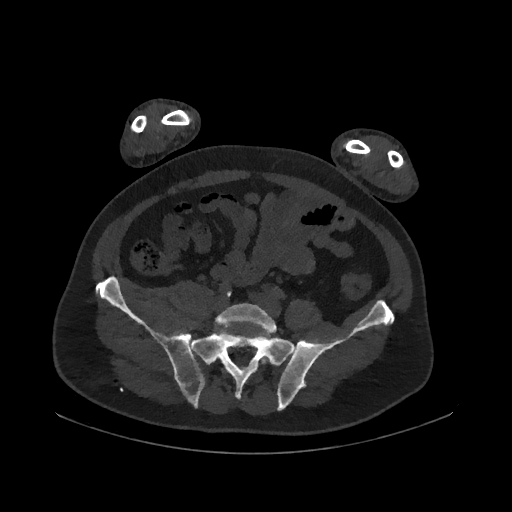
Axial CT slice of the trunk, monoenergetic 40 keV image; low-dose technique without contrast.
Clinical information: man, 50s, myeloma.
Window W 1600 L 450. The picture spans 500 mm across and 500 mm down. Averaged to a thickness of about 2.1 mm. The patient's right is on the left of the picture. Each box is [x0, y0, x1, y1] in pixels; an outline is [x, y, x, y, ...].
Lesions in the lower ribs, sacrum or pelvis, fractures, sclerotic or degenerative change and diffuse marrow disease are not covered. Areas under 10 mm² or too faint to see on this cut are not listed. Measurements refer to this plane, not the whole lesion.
Lumbar spine.
The vertebra's cross-section is at [216, 304, 275, 331].
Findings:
No lytic lesion was outlined on this cut.